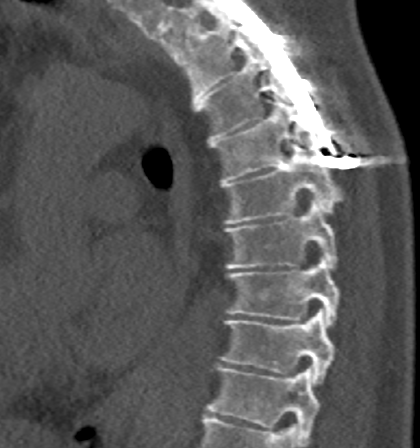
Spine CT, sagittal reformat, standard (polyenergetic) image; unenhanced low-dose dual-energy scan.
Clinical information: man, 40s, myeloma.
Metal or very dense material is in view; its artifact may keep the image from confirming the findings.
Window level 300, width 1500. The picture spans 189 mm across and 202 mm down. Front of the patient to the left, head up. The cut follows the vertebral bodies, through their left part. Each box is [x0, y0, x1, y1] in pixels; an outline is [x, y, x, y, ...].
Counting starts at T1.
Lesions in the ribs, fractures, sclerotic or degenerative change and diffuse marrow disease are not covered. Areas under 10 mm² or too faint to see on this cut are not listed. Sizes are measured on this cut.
Levels shown: T1 to T11.
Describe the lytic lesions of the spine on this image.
No lytic lesion was outlined on this cut.